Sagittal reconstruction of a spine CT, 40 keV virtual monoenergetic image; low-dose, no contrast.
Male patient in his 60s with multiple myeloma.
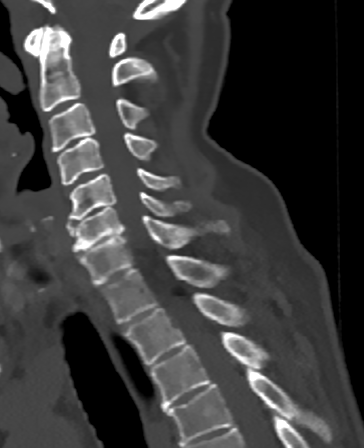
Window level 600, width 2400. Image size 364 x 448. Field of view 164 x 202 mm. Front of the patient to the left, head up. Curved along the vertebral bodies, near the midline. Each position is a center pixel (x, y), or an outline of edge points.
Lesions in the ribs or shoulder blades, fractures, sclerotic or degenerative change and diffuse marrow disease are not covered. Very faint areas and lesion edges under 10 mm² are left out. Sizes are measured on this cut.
Levels shown: C1 to T5.
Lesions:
5 x 3 mm osteolytic lesion, at center (72, 155).
10 x 5 mm osteolytic lesion, at center (85, 202).
10 x 8 mm osteolytic lesion, at center (100, 261).